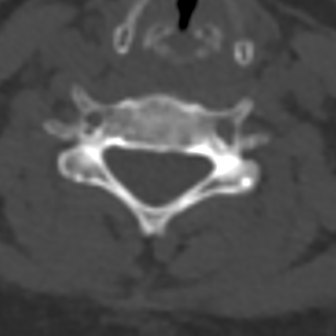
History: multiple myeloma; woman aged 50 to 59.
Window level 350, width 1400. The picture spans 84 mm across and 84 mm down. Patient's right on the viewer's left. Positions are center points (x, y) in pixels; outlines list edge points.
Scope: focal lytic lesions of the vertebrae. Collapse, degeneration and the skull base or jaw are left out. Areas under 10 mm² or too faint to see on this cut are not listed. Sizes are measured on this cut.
Transverse CT image centered on the spine, conventional reconstruction; low-dose, no contrast.
The slice lies in the cervical spine.
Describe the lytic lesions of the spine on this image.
No lytic lesion was outlined on this cut.